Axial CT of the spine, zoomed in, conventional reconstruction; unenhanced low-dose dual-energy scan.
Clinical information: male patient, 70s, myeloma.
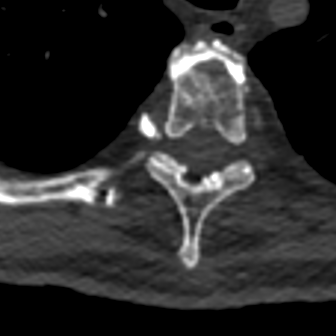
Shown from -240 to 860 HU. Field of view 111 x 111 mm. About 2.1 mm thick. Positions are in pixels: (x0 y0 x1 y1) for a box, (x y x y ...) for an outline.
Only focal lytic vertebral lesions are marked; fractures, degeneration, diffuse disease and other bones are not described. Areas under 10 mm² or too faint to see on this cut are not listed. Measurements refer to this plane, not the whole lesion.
Thoracic spine.
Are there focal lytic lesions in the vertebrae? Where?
No lytic lesion was outlined on this cut.